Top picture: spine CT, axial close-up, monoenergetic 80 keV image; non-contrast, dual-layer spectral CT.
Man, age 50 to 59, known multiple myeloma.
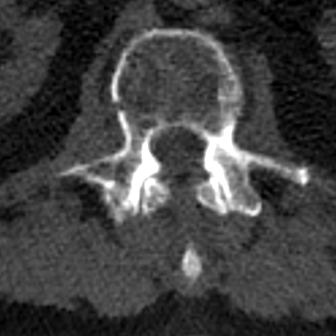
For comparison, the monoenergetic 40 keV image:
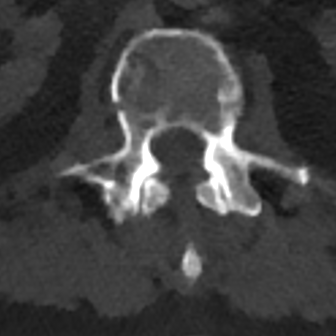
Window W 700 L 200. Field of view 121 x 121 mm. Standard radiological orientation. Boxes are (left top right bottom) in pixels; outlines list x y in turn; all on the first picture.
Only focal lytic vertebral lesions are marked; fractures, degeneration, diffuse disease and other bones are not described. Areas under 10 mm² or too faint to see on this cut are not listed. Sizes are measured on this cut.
Lumbar spine.
The vertebra's cross-section is at (62 29 306 220).
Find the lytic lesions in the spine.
| Label | Size on this cut | Position |
|---|---|---|
| lytic lesion | 4 mm | (115 165 125 174) |
| lytic lesion | 23 mm | (120 51 165 112) |